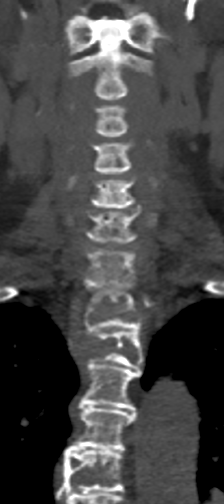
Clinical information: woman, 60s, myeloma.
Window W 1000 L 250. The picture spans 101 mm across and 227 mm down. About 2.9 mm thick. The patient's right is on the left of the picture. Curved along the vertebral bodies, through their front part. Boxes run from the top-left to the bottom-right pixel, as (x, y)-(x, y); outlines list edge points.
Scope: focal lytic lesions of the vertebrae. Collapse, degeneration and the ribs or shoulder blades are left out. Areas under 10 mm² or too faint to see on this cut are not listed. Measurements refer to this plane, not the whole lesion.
Coronal reconstruction of a spine CT, conventional reconstruction; low-dose technique without contrast.
Vertebrae in view: C1 to T6.
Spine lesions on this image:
[{"label": "focal osteolytic lesion", "size": "8 x 6 mm", "location": "(77, 27)-(90, 41)"},
{"label": "focal osteolytic lesion", "size": "22 x 12 mm", "location": "(88, 296)-(137, 321)", "density": "mean about 100 HU"},
{"label": "focal osteolytic lesion", "size": "19 x 9 mm", "location": "outline (108, 338) (113, 338) (115, 340) (115, 346) (118, 349) (123, 346) (123, 339) (127, 339) (137, 350) (136, 361) (132, 362) (125, 355) (118, 352) (105, 351) (100, 342)", "density": "mean about 70 HU"},
{"label": "focal osteolytic lesion", "size": "14 x 11 mm", "location": "(95, 375)-(121, 399)", "density": "mean about 120 HU"},
{"label": "focal osteolytic lesion", "size": "20 x 10 mm", "location": "(70, 463)-(114, 485)", "density": "mean about 80 HU"}]